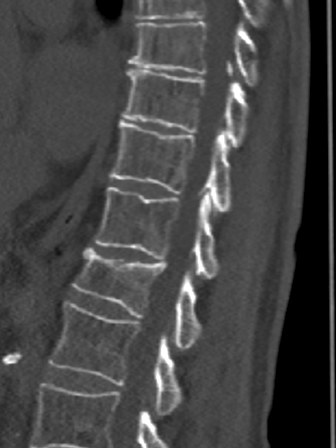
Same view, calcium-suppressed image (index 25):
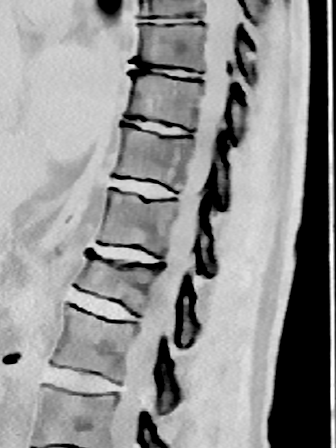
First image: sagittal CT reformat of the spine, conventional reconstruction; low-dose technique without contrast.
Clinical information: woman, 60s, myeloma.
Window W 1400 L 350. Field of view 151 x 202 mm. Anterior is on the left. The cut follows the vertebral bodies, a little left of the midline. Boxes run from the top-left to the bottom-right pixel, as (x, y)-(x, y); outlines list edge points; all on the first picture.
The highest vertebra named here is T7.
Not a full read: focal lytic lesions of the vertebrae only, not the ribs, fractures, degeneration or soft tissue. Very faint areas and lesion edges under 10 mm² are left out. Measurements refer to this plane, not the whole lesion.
Levels shown: T7 to L2.
Lesions:
[{"label": "osteolytic lesion", "size": "12 mm", "location": "(150, 32)-(158, 58)"},
{"label": "osteolytic lesion", "size": "5 mm", "location": "(167, 83)-(173, 94)"},
{"label": "osteolytic lesion", "size": "7 mm", "location": "in 2 parts (size of the first), (168, 152)-(180, 165) and (166, 168)-(173, 182)"},
{"label": "osteolytic lesion", "size": "10 mm", "location": "(92, 268)-(108, 284)"},
{"label": "osteolytic lesion", "size": "8 mm", "location": "(77, 432)-(94, 446)"}]